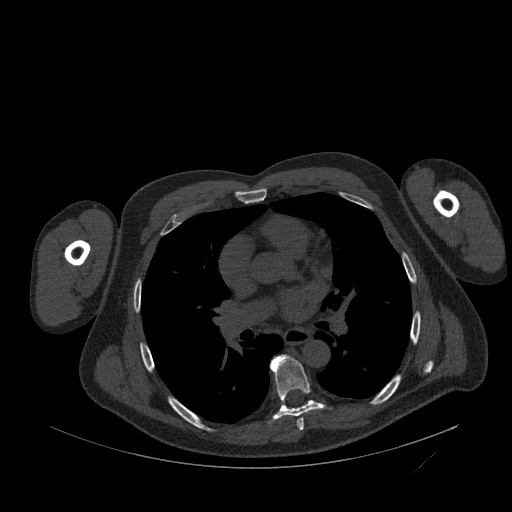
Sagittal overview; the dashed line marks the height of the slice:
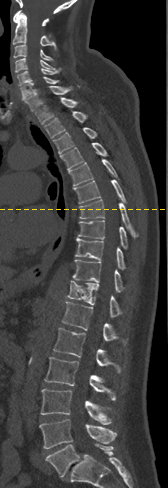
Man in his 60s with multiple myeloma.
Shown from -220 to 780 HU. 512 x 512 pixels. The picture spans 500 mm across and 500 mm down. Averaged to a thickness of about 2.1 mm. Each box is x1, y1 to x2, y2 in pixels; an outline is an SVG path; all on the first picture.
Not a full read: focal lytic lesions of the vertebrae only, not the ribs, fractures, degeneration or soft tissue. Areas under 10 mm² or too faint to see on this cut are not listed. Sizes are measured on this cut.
First image: axial CT slice of the trunk, standard (polyenergetic) image; non-contrast, dual-layer spectral CT.
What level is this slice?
Levels in the slice: T6 and T7.
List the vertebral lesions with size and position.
No focal lytic lesion is marked on this image.